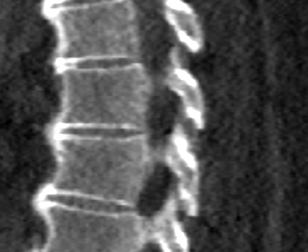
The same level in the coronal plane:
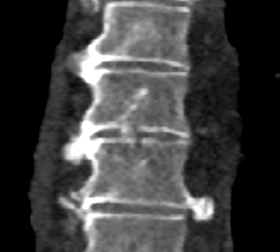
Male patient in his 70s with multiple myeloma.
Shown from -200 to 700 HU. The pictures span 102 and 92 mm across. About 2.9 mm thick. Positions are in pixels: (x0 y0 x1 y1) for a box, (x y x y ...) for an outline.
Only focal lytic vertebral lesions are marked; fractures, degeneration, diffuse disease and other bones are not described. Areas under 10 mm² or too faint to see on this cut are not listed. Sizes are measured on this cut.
Two enlarged CT reformats of a vertebra, sagittal then coronal, conventional image; low-dose, no contrast.
Region: thoracic spine.
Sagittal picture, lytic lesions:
10 mm focal lytic lesion, at (92 78 112 106); attenuation near 110 HU.
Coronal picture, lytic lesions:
11 mm focal lytic lesion, at (150 81 176 111); attenuation near 110 HU.
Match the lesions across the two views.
The lesion at (92 78 112 106) (sagittal) is the one at (150 81 176 111) (coronal): 7 mm front to back, 9 mm side to side, 10 mm tall.